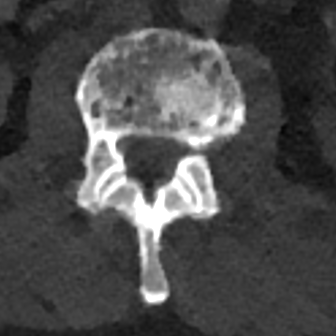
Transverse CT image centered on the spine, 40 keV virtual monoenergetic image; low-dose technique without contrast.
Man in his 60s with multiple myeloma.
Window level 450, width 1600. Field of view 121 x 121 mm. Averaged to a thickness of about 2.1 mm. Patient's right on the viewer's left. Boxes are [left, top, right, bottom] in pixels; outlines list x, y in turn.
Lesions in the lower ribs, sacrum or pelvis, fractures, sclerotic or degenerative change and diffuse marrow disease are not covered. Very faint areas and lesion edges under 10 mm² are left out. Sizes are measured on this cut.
Region: lumbar spine.
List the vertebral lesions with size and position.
6 x 3 mm osteolytic lesion, at [91, 102, 98, 117]. 4 x 3 mm osteolytic lesion, at [124, 96, 133, 106]. 10 x 7 mm osteolytic lesion, in 2 parts (size of the first), [145, 34, 166, 59] and [187, 53, 205, 69].
Total: three osteolytic lesions. Largest: 10 x 7 mm.